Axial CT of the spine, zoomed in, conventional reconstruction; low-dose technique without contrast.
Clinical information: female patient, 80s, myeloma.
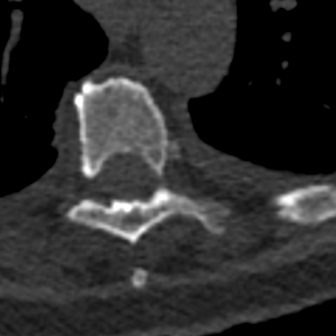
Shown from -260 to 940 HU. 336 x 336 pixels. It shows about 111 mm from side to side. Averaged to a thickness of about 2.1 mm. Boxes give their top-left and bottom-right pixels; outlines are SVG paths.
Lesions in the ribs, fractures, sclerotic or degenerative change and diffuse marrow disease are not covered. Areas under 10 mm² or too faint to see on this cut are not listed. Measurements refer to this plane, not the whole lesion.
Thoracic spine.
Level: T5.
Vertebra: x1=69 y1=79 x2=225 y2=241.
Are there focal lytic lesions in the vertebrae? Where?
No focal lytic lesion is marked on this image.